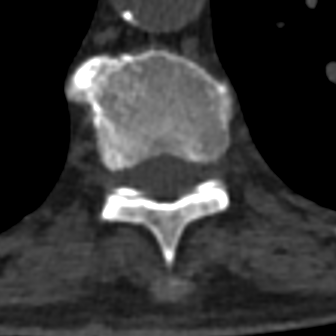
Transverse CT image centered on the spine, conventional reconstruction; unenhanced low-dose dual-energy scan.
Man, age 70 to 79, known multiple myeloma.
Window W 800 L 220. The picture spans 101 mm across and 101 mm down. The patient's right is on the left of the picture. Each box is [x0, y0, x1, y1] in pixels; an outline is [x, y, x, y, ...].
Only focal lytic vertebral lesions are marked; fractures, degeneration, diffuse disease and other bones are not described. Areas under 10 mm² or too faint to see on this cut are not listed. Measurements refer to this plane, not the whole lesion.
Region: thoracic spine.
The vertebra's cross-section is at [73, 50, 228, 262].
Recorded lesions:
No focal lytic lesion is marked on this image.